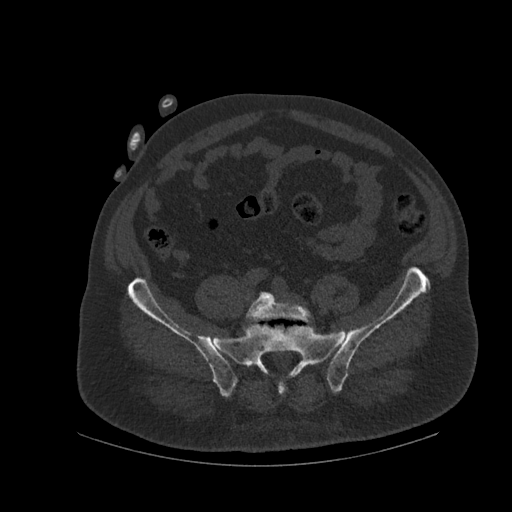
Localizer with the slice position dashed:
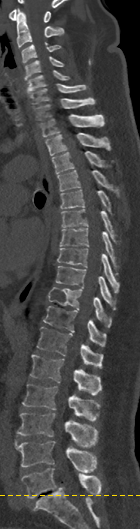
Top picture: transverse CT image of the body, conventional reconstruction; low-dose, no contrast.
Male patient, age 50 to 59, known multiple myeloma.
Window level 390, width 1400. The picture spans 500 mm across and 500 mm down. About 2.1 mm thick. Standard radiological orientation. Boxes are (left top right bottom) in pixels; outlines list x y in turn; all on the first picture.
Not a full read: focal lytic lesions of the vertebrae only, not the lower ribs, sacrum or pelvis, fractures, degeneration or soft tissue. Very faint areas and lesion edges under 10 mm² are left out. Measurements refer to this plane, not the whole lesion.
The slice passes through L5.
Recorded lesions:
No lytic lesion was outlined on this cut.